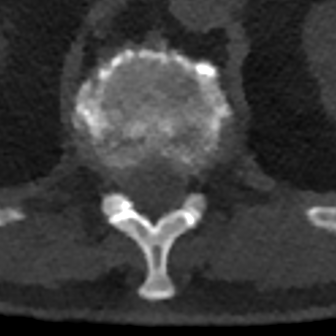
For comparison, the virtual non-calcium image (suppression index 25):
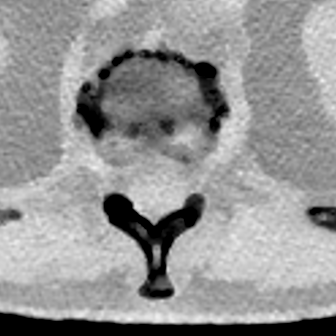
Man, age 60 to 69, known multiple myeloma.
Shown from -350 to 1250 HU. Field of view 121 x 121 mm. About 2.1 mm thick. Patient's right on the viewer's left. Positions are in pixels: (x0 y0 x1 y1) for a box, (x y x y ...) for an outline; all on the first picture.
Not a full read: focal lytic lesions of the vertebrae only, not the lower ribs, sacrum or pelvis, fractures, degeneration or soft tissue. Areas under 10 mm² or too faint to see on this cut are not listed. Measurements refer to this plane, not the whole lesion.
First image: transverse CT image centered on the spine, monoenergetic 40 keV image; unenhanced low-dose dual-energy scan.
The slice lies in the thoracic and lumbar spine.
Levels in the slice: T12 and L1.
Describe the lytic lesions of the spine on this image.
No lytic lesion is recorded on this cut.